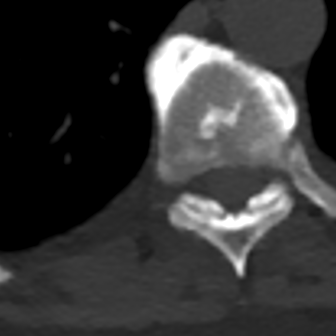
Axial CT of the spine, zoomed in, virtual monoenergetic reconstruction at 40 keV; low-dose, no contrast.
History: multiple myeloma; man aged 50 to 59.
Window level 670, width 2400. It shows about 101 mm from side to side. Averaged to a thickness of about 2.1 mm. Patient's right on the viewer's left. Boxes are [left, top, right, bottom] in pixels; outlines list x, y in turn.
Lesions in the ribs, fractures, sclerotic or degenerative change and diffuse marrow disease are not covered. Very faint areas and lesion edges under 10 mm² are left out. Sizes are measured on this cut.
Region: thoracic spine.
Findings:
No focal lytic lesion is marked on this image.